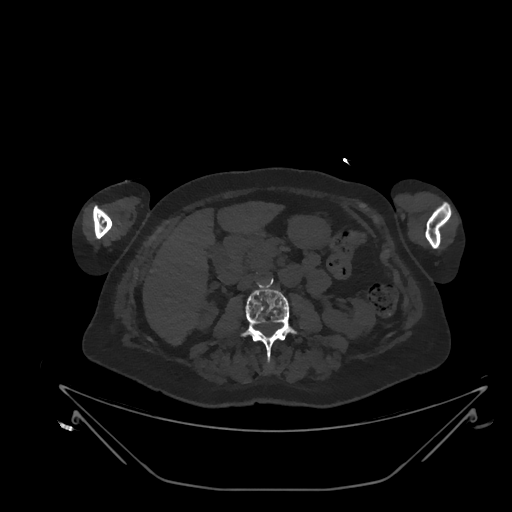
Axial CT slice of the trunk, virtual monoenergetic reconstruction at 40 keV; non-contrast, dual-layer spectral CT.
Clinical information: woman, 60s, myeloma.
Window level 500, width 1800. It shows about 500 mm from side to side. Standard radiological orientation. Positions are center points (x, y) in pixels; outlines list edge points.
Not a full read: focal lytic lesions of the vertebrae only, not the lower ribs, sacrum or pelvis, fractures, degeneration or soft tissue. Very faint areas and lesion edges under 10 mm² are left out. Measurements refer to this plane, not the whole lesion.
Region: lumbar spine.
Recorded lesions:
Focal lytic lesion, 1.4 x 0.7 cm, seen as 7 separate areas, of which the first was measured, center (264, 305), center (252, 309), center (260, 296), center (277, 311), center (277, 301), center (271, 313) and center (273, 295).
Summary: one focal lytic lesion.